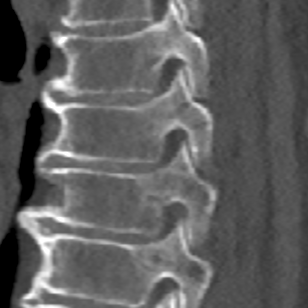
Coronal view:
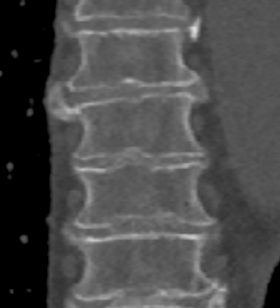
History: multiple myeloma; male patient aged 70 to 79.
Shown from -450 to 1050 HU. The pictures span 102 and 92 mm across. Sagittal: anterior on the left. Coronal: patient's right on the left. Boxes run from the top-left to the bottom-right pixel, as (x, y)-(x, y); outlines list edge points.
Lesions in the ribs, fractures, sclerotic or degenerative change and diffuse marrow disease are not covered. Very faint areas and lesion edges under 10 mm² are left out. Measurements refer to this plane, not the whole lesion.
Two enlarged CT reformats of a vertebra, sagittal then coronal, conventional reconstruction; non-contrast, dual-layer spectral CT.
Region: thoracic spine.
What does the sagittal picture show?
Partly shown osteolytic lesion, at (100, 0)-(123, 16).
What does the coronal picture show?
- 13 x 7 mm osteolytic lesion, at (158, 174)-(178, 209).